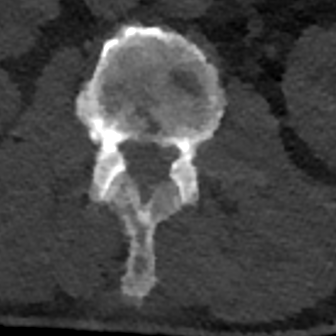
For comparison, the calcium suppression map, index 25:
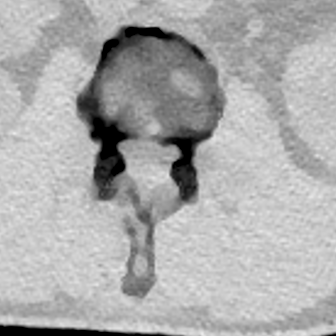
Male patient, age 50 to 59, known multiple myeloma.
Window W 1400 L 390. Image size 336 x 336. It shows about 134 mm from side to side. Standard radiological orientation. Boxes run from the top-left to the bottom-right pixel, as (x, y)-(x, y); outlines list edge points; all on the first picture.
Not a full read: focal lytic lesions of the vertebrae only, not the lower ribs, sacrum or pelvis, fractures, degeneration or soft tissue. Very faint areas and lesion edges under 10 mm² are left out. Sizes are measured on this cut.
First image: transverse CT image centered on the spine, 40 keV virtual monoenergetic image; non-contrast, dual-layer spectral CT.
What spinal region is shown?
The slice lies in the lumbar spine.
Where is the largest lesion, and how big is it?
- 15 by 9 mm focal osteolytic lesion, at (170, 71)-(200, 97).